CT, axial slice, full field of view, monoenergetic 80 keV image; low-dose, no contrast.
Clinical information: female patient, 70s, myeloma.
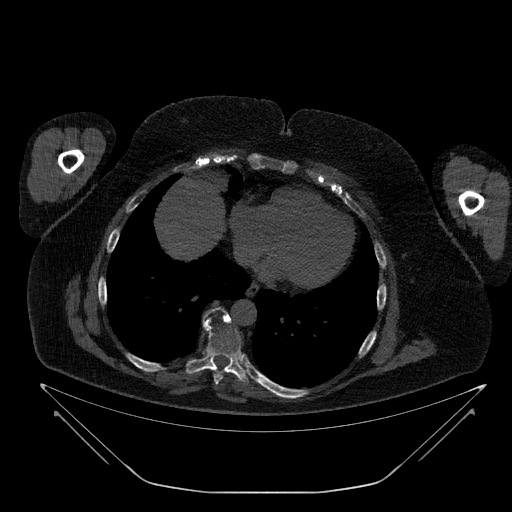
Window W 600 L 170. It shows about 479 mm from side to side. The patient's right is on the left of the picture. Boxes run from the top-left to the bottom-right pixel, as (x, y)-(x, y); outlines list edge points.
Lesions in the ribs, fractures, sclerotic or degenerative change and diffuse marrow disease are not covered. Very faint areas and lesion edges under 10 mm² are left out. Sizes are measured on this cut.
Region: thoracic spine.
The vertebra's cross-section is at (186, 308)-(248, 382).
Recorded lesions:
21 mm focal osteolytic lesion, at (208, 311)-(223, 331).
Total: one focal osteolytic lesion.